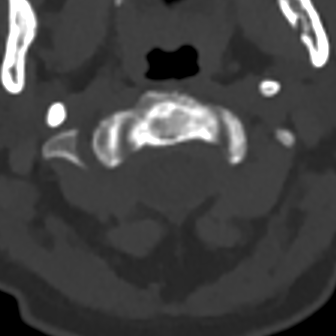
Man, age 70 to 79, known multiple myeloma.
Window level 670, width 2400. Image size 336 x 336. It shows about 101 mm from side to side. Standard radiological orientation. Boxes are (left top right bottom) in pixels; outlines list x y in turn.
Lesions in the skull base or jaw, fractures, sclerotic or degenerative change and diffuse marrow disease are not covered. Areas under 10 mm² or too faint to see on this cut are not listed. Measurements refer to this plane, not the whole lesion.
Axial CT of the spine, zoomed in, 40 keV virtual monoenergetic image; unenhanced low-dose dual-energy scan.
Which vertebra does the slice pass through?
Levels in the slice: C1 and C2.
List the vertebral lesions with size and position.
No focal lytic lesion is marked on this image.